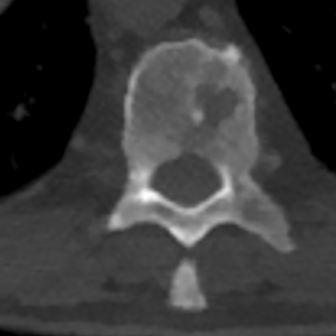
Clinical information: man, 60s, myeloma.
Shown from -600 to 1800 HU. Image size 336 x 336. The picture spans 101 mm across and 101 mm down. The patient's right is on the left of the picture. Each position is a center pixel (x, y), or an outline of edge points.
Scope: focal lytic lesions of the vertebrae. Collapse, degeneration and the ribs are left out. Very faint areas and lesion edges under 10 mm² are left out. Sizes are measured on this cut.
Axial CT of the spine, zoomed in, virtual monoenergetic reconstruction at 40 keV; low-dose, no contrast.
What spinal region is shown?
The slice lies in the thoracic spine.
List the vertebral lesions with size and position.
- Focal lytic lesion, 17 mm, at center (216, 109).